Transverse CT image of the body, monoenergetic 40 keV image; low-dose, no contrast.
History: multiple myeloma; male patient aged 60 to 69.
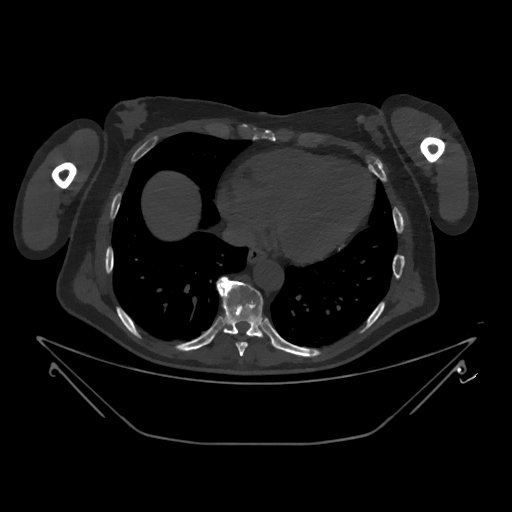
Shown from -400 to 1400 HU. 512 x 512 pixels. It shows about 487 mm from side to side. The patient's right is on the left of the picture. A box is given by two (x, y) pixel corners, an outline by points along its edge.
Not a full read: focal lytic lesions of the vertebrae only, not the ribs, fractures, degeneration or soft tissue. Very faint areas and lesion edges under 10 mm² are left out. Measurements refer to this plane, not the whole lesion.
The slice lies in the thoracic spine.
The vertebra's cross-section is at (218, 277)-(262, 336).
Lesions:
No focal lytic lesion is marked on this image.